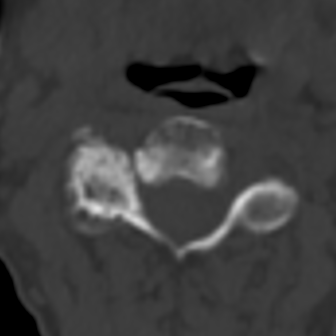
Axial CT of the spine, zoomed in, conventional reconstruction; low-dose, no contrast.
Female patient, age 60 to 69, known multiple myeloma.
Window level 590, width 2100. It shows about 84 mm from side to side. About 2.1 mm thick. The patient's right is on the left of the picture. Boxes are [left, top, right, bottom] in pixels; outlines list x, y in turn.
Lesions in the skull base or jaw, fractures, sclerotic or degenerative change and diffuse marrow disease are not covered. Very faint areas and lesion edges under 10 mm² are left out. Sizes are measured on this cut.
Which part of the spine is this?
Cervical spine.
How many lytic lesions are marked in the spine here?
No lytic lesion is recorded on this cut.